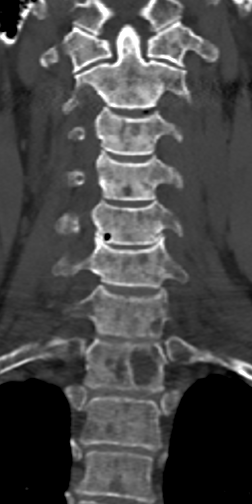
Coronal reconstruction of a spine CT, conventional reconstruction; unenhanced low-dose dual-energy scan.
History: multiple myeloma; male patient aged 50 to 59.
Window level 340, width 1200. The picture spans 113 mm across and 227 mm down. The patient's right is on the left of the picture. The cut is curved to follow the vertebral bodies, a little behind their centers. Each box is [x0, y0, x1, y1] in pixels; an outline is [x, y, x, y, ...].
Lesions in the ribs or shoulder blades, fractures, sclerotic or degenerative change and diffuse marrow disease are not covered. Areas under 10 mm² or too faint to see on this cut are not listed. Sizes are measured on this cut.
Vertebrae in view: C1 to T3.
Findings:
- 0.4 x 0.4 cm lytic lesion, at [123, 187, 131, 195].
- 0.6 x 0.5 cm lytic lesion, at [81, 302, 92, 314].
- 1.8 x 1.2 cm lytic lesion, in 2 parts (size of the first), [131, 347, 157, 384] and [115, 361, 123, 377].
- 0.7 x 0.5 cm lytic lesion, at [84, 425, 96, 437].
- 0.4 x 0.2 cm lytic lesion, at [107, 424, 112, 432].
- 0.6 x 0.4 cm lytic lesion, at [109, 480, 122, 490].